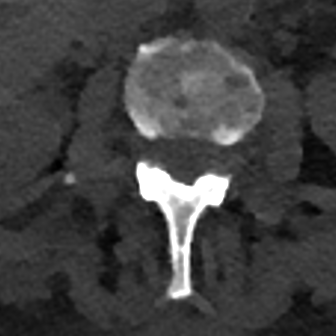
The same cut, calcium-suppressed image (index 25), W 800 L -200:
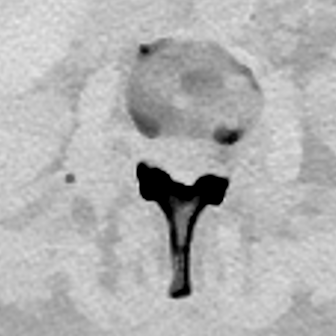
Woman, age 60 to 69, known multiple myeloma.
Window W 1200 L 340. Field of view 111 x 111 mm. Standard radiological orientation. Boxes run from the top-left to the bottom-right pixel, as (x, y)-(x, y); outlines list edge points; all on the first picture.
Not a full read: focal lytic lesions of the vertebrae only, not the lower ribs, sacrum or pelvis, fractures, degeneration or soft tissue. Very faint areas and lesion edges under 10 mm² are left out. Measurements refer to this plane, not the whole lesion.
First image: spine CT, axial close-up, monoenergetic 40 keV image; non-contrast, dual-layer spectral CT.
Lumbar spine.
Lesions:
7 x 4 mm focal osteolytic lesion, at (226, 74)-(245, 87).